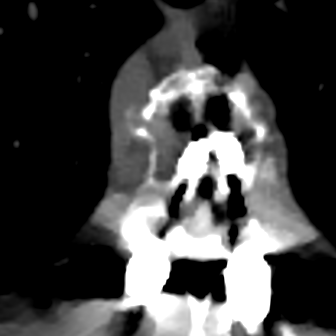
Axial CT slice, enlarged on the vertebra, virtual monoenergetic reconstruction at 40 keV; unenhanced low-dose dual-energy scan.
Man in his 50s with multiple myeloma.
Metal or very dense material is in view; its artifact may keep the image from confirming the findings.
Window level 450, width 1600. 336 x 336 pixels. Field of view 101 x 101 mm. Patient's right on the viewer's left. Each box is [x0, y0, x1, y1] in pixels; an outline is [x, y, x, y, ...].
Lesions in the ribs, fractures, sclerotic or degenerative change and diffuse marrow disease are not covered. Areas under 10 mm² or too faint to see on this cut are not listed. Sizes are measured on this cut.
Thoracic spine.
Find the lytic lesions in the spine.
No lytic lesion is recorded on this cut.